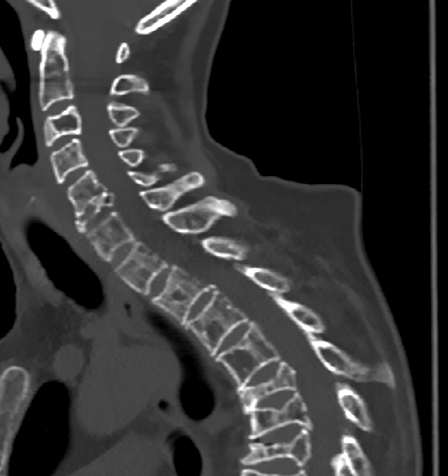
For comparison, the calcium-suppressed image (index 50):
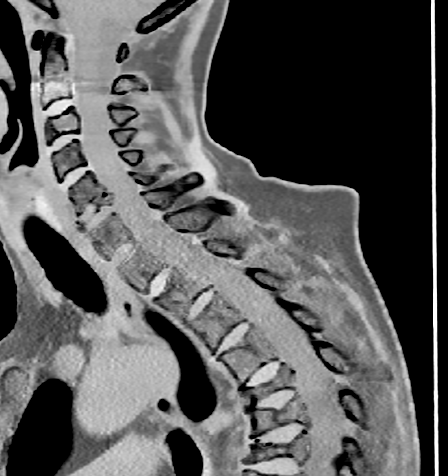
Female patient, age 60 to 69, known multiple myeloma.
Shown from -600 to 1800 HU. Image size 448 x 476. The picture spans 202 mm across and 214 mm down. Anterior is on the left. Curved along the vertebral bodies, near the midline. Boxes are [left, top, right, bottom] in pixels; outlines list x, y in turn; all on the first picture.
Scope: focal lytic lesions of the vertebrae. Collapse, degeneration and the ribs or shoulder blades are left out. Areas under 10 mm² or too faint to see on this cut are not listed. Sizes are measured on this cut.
First image: sagittal reconstruction of a spine CT, virtual monoenergetic reconstruction at 40 keV; non-contrast, dual-layer spectral CT.
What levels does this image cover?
Vertebrae in view: C1 to T8.
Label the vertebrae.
C1: [30, 30, 128, 62]; C2: [38, 31, 148, 110]; C3: [44, 103, 139, 146]; C4: [51, 127, 138, 183]; C5: [68, 150, 143, 216]; C6: [75, 164, 176, 231]; C7: [88, 172, 202, 260]; T1: [116, 199, 234, 294]; T2: [153, 238, 243, 322]; T3: [188, 266, 290, 355]; T4: [216, 295, 324, 389]; T5: [240, 334, 393, 411]; T6: [246, 384, 369, 438]; T7: [242, 430, 371, 475]; T8: [242, 461, 343, 475]
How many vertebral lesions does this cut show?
Ten lytic lesions.
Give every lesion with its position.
9 mm lytic lesion, at [44, 77, 63, 82].
10 mm lytic lesion, at [54, 115, 76, 128].
8 mm lytic lesion, at [86, 184, 102, 195].
13 mm lytic lesion, outline [112, 219, 119, 222, 122, 232, 127, 235, 119, 241, 106, 240, 105, 238, 99, 237, 98, 234, 99, 231, 107, 239, 111, 239, 112, 226, 110, 222].
5 mm lytic lesion, at [140, 269, 150, 278].
10 mm lytic lesion, at [166, 291, 186, 303].
10 mm lytic lesion, in 2 parts (size of the first), [206, 321, 221, 341] and [214, 295, 229, 317].
14 mm lytic lesion, in 2 parts (size of the first), [225, 350, 256, 378] and [257, 342, 271, 356].
8 mm lytic lesion, in 2 parts (size of the first), [259, 411, 269, 427] and [292, 407, 302, 418].
8 mm lytic lesion, at [292, 441, 304, 458].